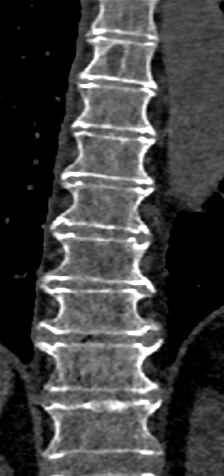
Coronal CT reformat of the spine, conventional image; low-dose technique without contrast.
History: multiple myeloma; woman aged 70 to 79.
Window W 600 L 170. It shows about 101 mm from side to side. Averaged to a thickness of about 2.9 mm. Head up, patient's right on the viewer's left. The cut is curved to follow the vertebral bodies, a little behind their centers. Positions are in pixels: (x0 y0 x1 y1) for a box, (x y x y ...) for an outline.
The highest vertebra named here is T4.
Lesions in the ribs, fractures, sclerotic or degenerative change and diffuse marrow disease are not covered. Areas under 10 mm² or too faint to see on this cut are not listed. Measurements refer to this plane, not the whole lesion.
Vertebrae in view: T4 to T12.
Levels:
T4: (91 0 156 38)
T5: (80 37 154 86)
T6: (74 84 154 131)
T7: (63 131 152 182)
T8: (53 182 151 232)
T9: (44 235 152 290)
T10: (39 287 154 334)
T11: (37 342 160 392)
T12: (44 400 161 458)
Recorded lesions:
1.0 x 0.5 cm focal lytic lesion, at (121 14 141 26). 1.4 x 0.8 cm focal lytic lesion, at (106 45 122 75).
Summary: two focal lytic lesions. The largest measures 1.4 x 0.8 cm.